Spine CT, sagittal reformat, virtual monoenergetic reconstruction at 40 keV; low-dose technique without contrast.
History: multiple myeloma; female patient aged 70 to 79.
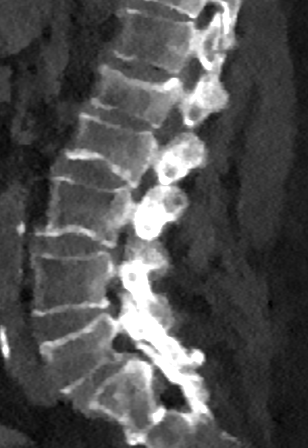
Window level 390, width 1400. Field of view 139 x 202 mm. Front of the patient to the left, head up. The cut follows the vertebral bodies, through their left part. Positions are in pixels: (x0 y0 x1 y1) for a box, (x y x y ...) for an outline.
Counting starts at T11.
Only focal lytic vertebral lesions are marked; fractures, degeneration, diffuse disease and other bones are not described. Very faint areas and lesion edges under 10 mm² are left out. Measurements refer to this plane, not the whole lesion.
The image shows T11 to L5.
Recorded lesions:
Focal osteolytic lesion, 8 by 6 mm, at (103 89 116 105).
Total: one focal osteolytic lesion.